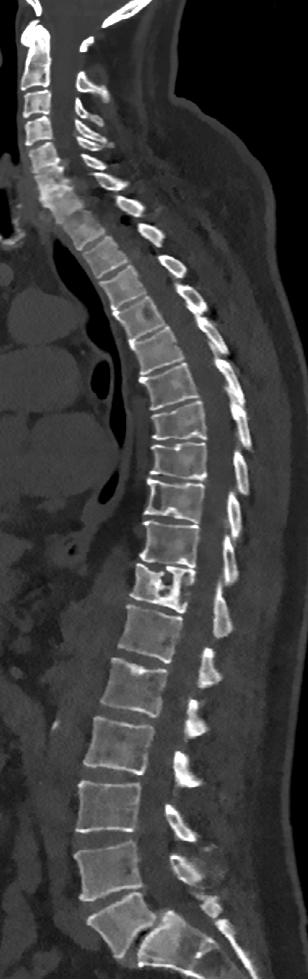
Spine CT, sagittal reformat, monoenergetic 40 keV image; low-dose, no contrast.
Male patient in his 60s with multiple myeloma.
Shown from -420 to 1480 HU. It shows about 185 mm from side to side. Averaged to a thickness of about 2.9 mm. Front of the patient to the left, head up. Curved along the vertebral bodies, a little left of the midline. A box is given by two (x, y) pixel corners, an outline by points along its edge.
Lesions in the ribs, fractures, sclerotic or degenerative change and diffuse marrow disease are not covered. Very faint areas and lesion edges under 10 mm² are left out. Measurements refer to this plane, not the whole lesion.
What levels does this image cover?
Vertebrae in view: C1 to L5.
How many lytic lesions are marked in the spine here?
Four osteolytic lesions.
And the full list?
Osteolytic lesion, 5 mm, at (41, 73)-(45, 81).
Osteolytic lesion, 8 mm, at (142, 308)-(152, 319).
Osteolytic lesion, 14 mm, at (152, 486)-(161, 509).
Osteolytic lesion, 10 mm, at (180, 580)-(185, 596).